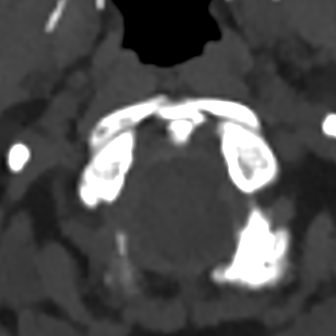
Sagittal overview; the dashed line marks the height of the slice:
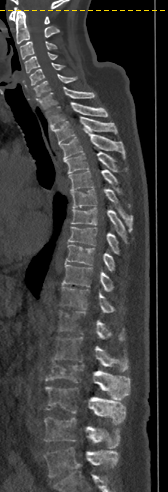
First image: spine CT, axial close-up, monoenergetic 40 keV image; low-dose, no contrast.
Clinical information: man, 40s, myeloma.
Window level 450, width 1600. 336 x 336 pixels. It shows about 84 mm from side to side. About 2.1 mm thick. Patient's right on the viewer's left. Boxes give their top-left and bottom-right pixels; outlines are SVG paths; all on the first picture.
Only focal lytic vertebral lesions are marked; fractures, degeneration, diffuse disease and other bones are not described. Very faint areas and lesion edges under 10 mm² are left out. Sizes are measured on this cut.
Level: C1.
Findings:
No focal lytic lesion is marked on this image.